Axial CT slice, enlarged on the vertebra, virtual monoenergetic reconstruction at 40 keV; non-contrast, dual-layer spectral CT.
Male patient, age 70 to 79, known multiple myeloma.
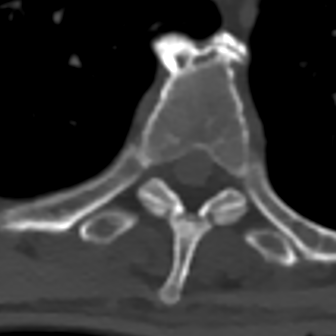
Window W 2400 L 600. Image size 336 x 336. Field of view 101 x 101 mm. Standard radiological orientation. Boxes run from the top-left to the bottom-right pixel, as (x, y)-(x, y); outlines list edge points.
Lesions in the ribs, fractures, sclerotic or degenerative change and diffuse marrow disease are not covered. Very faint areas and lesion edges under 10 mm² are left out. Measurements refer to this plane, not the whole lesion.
The slice lies in the thoracic spine.
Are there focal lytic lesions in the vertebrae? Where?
No focal lytic lesion is marked on this image.